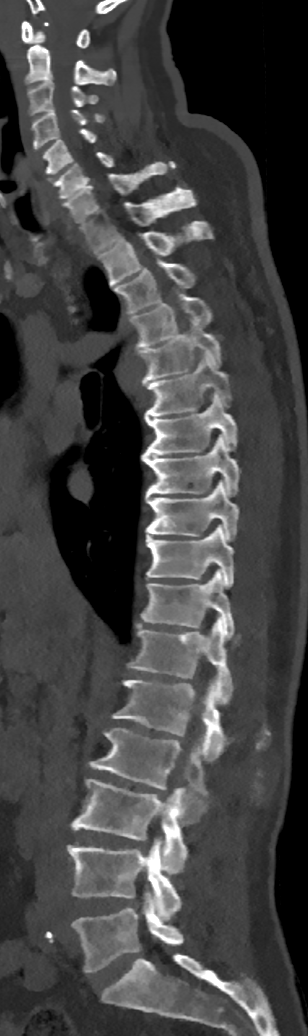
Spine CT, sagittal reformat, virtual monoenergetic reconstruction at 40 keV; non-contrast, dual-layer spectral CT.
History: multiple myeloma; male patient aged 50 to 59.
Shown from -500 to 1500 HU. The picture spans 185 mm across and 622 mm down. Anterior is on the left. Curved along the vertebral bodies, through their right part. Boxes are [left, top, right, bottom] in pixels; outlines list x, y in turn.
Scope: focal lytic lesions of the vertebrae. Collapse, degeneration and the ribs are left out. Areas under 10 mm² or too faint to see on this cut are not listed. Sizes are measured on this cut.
Vertebrae in view: C1 to L5.
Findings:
7 mm focal lytic lesion, at [94, 214, 104, 223]. Focal lytic lesion, 13 mm, at [125, 283, 146, 296]. Focal lytic lesion, 12 mm, at [171, 503, 190, 511]. Focal lytic lesion, 5 mm, at [186, 524, 193, 529]. 11 mm focal lytic lesion, at [174, 588, 189, 602].
Summary: five focal lytic lesions.